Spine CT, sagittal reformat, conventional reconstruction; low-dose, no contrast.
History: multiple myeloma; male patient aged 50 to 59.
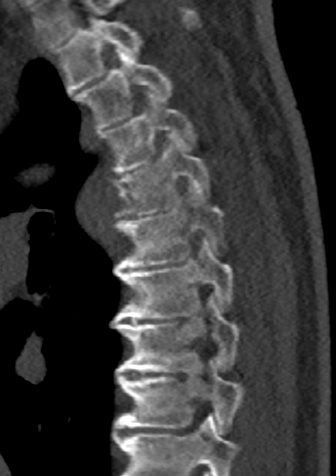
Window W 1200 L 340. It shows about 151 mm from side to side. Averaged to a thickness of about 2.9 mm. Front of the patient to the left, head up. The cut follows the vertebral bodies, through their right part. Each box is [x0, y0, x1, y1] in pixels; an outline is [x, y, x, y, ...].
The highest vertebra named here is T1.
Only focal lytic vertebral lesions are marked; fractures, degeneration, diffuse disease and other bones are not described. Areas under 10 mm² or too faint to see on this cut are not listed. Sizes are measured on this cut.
Levels shown: T1 to T10.
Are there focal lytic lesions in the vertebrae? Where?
Partly shown osteolytic lesion, at [44, 0, 58, 11].
9 x 6 mm osteolytic lesion, at [81, 49, 95, 66].
18 x 6 mm osteolytic lesion, at [91, 91, 129, 104].